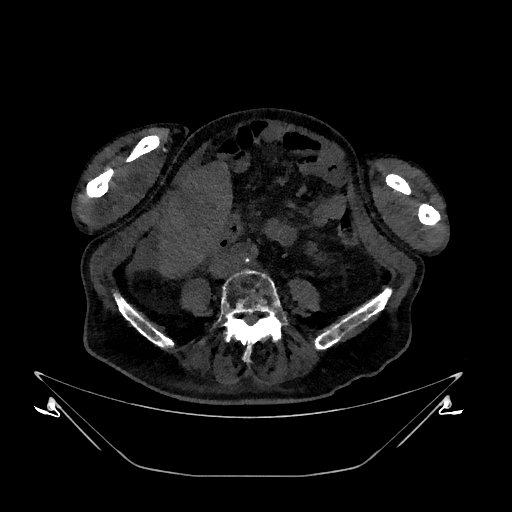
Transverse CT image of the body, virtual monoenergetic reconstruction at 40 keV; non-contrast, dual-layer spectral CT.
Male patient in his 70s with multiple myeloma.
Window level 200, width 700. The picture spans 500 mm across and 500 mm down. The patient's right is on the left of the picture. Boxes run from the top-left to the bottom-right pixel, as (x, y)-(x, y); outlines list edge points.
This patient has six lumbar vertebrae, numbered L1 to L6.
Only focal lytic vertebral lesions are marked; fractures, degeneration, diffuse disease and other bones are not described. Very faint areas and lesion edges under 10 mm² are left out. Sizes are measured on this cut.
Region: lumbar spine.
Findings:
27 x 19 mm osteolytic lesion, seen as 2 separate areas, of which the first was measured, (226, 281)-(245, 308) and (241, 282)-(253, 289). 11 x 8 mm osteolytic lesion, at (243, 301)-(251, 308). Osteolytic lesion, 10 x 7 mm, at (251, 274)-(260, 281). Osteolytic lesion, 6 x 4 mm, at (255, 287)-(259, 292). 14 x 8 mm osteolytic lesion, at (263, 294)-(272, 306).
In all, five osteolytic lesions on this image. Largest: 27 x 19 mm.